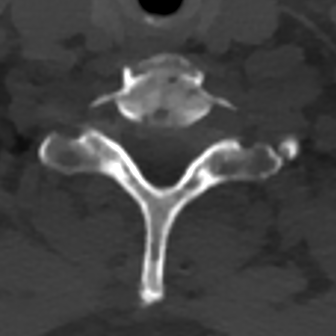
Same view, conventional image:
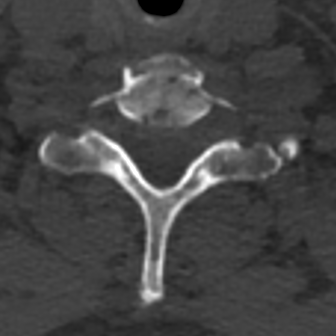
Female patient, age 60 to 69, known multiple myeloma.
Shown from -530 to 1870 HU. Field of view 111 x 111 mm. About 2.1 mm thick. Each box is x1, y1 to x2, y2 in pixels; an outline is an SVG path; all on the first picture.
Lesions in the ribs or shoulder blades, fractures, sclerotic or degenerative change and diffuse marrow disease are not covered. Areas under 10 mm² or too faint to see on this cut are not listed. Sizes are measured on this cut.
Top picture: transverse CT image centered on the spine, monoenergetic 40 keV image; low-dose, no contrast.
The slice lies in the cervical and thoracic spine.
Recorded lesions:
No lytic lesion is recorded on this cut.